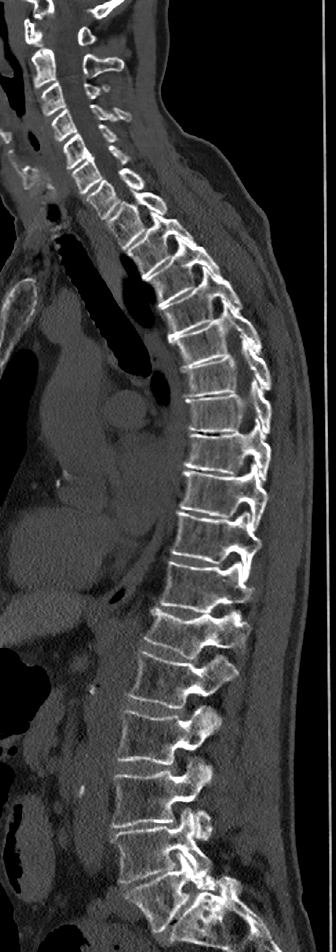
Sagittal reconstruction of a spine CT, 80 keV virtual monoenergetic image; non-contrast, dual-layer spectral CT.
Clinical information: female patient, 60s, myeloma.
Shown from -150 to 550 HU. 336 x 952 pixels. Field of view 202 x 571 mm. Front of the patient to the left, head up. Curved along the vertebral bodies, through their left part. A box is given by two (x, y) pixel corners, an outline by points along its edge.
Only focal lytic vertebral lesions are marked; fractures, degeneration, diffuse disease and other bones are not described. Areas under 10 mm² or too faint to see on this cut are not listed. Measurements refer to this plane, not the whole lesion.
The image shows C1 to L5.
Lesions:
Focal lytic lesion, 8 x 4 mm, at (47, 89)-(56, 97). 7 x 4 mm focal lytic lesion, at (73, 141)-(80, 151). Focal lytic lesion, 6 x 4 mm, at (102, 186)-(108, 194). Focal lytic lesion, 12 x 5 mm, at (112, 225)-(129, 238). 10 x 8 mm focal lytic lesion, at (149, 232)-(162, 246). 8 x 4 mm focal lytic lesion, at (197, 490)-(203, 502). Focal lytic lesion, 10 x 3 mm, at (218, 525)-(223, 541). Focal lytic lesion, 11 x 7 mm, at (171, 566)-(182, 583). 18 x 6 mm focal lytic lesion, at (148, 667)-(158, 694). 6 x 5 mm focal lytic lesion, at (165, 897)-(173, 907).
Summary: ten focal lytic lesions. Largest: 18 x 6 mm.